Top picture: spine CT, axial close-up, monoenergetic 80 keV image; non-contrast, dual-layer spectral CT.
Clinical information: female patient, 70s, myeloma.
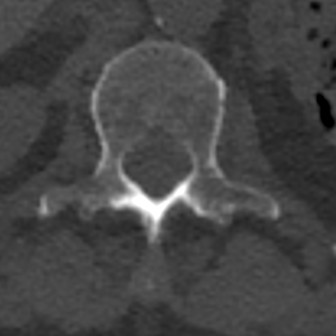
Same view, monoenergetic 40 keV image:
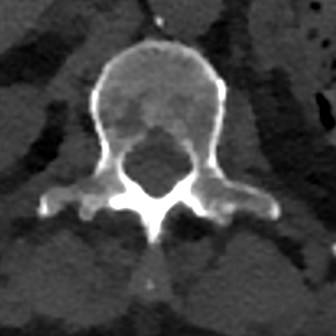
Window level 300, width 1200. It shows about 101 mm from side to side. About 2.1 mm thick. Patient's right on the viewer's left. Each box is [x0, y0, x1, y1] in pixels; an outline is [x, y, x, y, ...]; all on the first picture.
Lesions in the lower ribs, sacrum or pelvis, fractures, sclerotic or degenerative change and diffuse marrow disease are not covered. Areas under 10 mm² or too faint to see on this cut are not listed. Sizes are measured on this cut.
The slice lies in the lumbar spine.
This is L1.
L1 lies at [40, 41, 280, 237].
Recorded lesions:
[{"label": "lytic lesion", "size": "9 mm", "location": "outline [132, 101, 137, 105, 137, 117, 143, 120, 143, 127, 140, 130, 133, 126, 119, 127, 115, 123, 118, 119, 128, 117]"}]